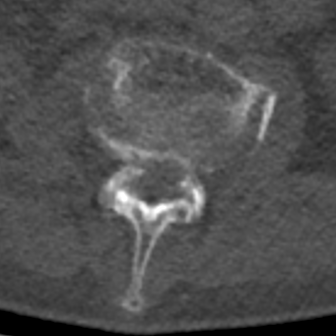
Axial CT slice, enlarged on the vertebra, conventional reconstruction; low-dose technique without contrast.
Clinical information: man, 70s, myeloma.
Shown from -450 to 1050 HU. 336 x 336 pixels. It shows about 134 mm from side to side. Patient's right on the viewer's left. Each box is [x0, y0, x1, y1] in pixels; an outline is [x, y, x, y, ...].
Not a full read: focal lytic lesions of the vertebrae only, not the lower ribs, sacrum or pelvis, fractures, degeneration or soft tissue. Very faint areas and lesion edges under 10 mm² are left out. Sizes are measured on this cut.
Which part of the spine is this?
The slice lies in the lumbar spine.
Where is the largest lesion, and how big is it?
19 x 9 mm osteolytic lesion, in 2 parts (size of the first), outline [196, 60, 199, 60, 199, 64, 203, 69, 219, 70, 219, 75, 231, 87, 231, 92, 227, 92, 217, 84, 210, 88, 204, 88, 200, 81, 204, 72, 197, 71, 193, 67, 193, 63] and [174, 55, 187, 76].